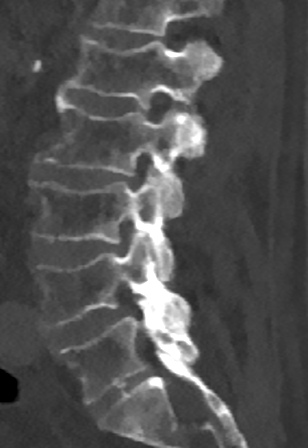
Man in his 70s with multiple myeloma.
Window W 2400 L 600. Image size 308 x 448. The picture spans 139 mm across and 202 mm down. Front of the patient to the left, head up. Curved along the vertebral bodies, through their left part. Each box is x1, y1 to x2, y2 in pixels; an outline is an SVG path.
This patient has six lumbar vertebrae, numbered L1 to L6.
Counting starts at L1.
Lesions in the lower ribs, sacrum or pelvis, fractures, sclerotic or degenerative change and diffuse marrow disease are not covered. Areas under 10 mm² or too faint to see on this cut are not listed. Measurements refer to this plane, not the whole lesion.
Sagittal reconstruction of a spine CT, 40 keV virtual monoenergetic image; low-dose, no contrast.
Vertebrae in view: L1 to L6.
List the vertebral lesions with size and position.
| Label | Size on this cut | Position |
|---|---|---|
| lytic lesion | 8 mm | x1=119 y1=10 x2=136 y2=23 |
| lytic lesion | 7 mm | x1=180 y1=2 x2=194 y2=12 |
| lytic lesion | 12 mm | x1=122 y1=60 x2=149 y2=71 |
| lytic lesion | 23 mm | outline M85 121L95 125L98 123L115 122L120 131L127 132L126 135H121L127 141V150H120L118 138L109 142L107 140H100L98 143H90L89 138L91 133L86 132L84 134L85 137L81 139L80 137L85 126Z |
| lytic lesion | 26 mm | in 2 parts (size of the first), outline M46 192H49L55 198L68 197L80 202L88 196L98 195L101 211L90 221L89 228L84 229L81 224L72 231L70 228L62 226L63 218L52 211Z and x1=104 y1=195 x2=114 y2=216 |
| lytic lesion | 16 mm | x1=79 y1=268 x2=101 y2=301 |
| lytic lesion | 4 mm | x1=76 y1=354 x2=84 y2=362 |
| lytic lesion | 11 mm | x1=99 y1=338 x2=120 y2=360 |